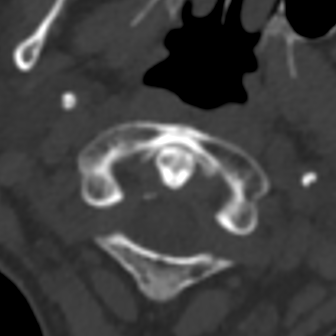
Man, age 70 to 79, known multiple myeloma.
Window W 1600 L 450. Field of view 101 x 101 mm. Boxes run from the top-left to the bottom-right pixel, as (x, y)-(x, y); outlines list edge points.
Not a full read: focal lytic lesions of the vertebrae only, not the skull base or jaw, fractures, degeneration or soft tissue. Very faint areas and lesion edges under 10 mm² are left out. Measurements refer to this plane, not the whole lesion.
Spine CT, axial close-up, conventional reconstruction; non-contrast, dual-layer spectral CT.
Levels in the slice: C1 and C2.
C1 lies at (78, 121)-(269, 299).
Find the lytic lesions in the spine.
Focal osteolytic lesion, 13 x 3 mm, outline (210, 144) (220, 147) (226, 153) (235, 153) (243, 157) (247, 163) (236, 165) (226, 156) (216, 155) (209, 148).
Summary: one focal osteolytic lesion.